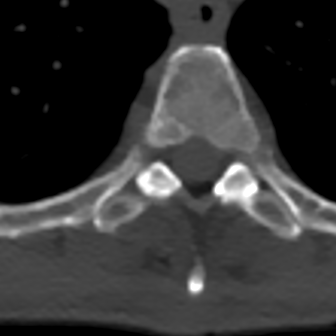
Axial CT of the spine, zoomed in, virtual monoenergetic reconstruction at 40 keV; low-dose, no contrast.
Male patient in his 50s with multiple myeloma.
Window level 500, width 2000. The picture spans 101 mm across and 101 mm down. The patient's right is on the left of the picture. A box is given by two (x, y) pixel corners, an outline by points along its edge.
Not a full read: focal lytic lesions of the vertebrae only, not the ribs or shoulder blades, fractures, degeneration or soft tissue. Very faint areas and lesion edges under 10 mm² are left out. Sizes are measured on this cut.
The slice lies in the thoracic spine.
Findings:
No focal lytic lesion is marked on this image.